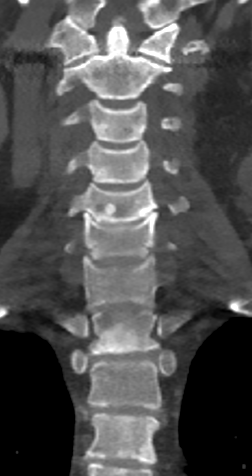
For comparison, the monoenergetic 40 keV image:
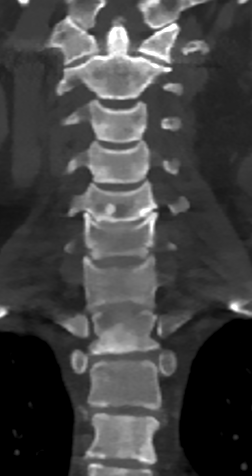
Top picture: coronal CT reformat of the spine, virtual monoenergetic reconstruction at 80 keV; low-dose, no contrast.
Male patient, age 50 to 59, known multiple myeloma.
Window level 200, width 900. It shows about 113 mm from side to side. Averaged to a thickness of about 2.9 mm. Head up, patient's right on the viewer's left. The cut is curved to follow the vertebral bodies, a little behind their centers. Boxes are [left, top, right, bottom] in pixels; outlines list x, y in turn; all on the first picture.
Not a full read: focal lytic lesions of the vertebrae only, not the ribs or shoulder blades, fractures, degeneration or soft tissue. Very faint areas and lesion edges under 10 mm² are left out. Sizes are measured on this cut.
Levels shown: C1 to T4.
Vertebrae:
C1: [49, 16, 208, 65]; C2: [57, 21, 182, 98]; C3: [62, 100, 180, 142]; C4: [66, 141, 178, 182]; C5: [69, 181, 189, 222]; C6: [66, 212, 176, 259]; C7: [83, 256, 158, 307]; T1: [90, 309, 158, 354]; T2: [88, 361, 160, 408]; T3: [86, 414, 158, 463]; T4: [88, 464, 152, 475]
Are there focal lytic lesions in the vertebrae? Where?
| Finding | Size | Location |
|---|---|---|
| focal osteolytic lesion | 6 mm | [116, 204, 126, 215] |
| focal osteolytic lesion | 8 mm | [98, 312, 113, 326] |
| focal osteolytic lesion | 9 mm | [131, 309, 149, 319] |